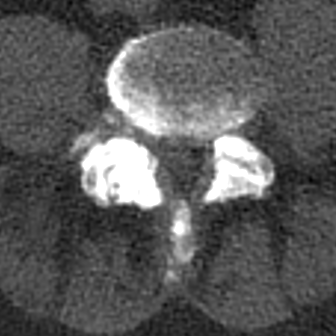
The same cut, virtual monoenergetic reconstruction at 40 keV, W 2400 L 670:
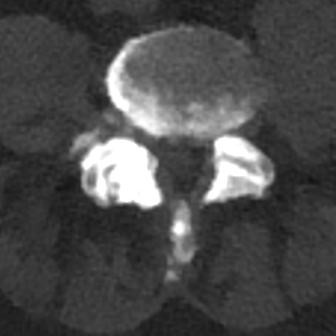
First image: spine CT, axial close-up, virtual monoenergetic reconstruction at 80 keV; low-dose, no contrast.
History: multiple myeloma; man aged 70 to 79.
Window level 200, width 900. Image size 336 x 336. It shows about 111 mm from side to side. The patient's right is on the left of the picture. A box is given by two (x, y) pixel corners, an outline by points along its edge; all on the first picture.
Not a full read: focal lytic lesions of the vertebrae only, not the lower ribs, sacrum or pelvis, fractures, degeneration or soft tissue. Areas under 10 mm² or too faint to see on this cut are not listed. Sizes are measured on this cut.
Region: lumbar spine.
Lesions:
No lytic lesion was outlined on this cut.